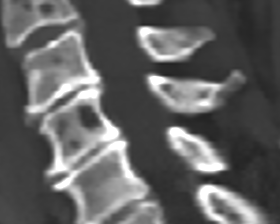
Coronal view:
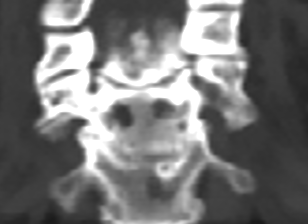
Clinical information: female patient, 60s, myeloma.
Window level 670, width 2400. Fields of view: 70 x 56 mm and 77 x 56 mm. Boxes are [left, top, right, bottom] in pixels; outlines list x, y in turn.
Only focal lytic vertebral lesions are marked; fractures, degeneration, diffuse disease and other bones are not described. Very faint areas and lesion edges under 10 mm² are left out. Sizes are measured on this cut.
Two enlarged CT reformats of a vertebra, sagittal then coronal, virtual monoenergetic reconstruction at 40 keV; low-dose technique without contrast.
Region: cervical spine.
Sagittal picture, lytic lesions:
7 x 4 mm focal osteolytic lesion, at [77, 106, 98, 128].
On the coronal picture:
Focal osteolytic lesion, 6 x 5 mm, at [109, 105, 133, 127]. Focal osteolytic lesion, 4 x 3 mm, at [153, 102, 167, 116]. Focal osteolytic lesion, 8 x 5 mm, at [146, 178, 174, 200].
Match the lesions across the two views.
The lesion at [77, 106, 98, 128] (sagittal) is the one at [109, 105, 133, 127] (coronal): 5 mm front to back, 6 mm side to side, 6 mm tall.